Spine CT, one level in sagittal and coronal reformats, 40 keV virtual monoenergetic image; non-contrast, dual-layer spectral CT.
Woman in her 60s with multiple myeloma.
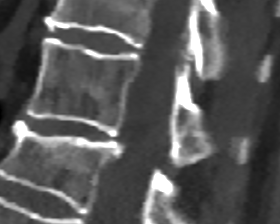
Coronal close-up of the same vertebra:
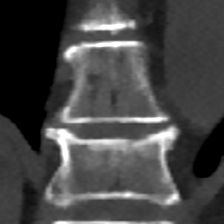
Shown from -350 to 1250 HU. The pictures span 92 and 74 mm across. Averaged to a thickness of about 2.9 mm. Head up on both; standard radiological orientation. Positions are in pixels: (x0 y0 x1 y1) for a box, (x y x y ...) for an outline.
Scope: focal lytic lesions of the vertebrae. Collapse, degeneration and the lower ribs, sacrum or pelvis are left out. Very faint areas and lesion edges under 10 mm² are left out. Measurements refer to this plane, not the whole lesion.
Thoracic and lumbar spine.
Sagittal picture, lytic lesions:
Lytic lesion, 11 x 7 mm, outline (63 81 72 91 60 93 58 105 53 106 54 102 48 96 43 99 39 98 45 88 57 86).
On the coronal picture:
- Lytic lesion, 11 x 7 mm, outline (91 73 103 74 109 78 109 80 102 79 99 82 101 86 95 94 95 105 91 105 87 98 89 91 93 88 87 81).
- Lytic lesion, 7 x 3 mm, at (111 89 119 109).
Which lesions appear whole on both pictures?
The lesion at (39 81 72 106) (sagittal) is the one at (111 89 119 109) (coronal): 11 mm front to back, 3 mm side to side, 8 mm tall.